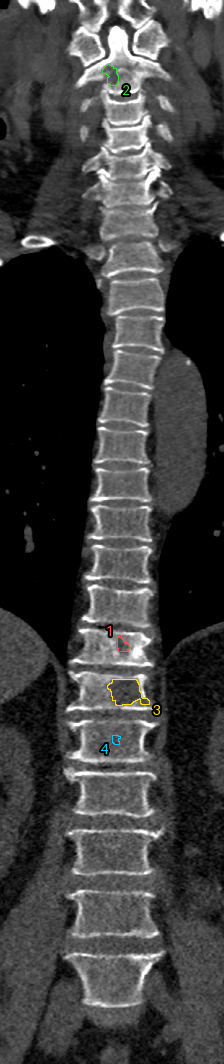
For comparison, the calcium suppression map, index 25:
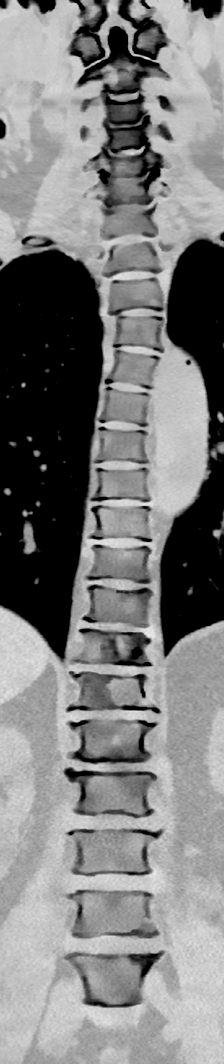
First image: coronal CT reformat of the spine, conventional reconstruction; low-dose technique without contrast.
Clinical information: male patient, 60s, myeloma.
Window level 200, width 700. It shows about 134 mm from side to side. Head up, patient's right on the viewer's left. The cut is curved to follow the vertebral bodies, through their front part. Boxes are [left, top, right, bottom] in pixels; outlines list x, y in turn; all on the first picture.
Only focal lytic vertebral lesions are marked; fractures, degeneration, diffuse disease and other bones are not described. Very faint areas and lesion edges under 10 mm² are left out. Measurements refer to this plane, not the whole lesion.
The image shows C1 to L5.
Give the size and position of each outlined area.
1. Focal osteolytic lesion, 9 mm, at [118, 637, 128, 650].
2. 12 mm focal osteolytic lesion, at [103, 65, 117, 84].
3. Focal osteolytic lesion, 26 mm, outline [113, 680, 135, 680, 138, 685, 140, 697, 142, 699, 146, 699, 148, 703, 142, 703, 139, 697, 130, 703, 117, 704, 116, 700, 113, 699, 111, 689, 108, 687, 113, 682].
4. 6 mm focal osteolytic lesion, at [113, 736, 119, 743].